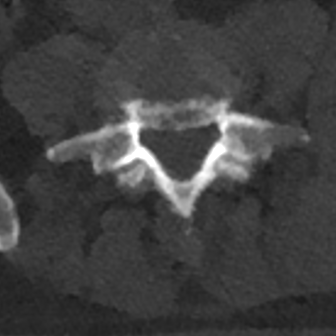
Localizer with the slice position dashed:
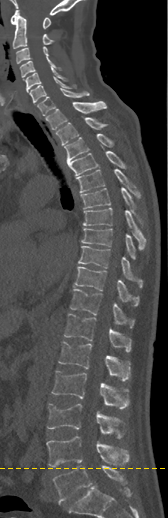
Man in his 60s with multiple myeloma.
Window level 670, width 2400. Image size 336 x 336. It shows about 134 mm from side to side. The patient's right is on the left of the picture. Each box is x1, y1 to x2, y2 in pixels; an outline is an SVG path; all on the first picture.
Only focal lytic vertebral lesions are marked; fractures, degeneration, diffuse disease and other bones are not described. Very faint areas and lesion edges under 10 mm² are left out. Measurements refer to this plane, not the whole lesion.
Top picture: spine CT, axial close-up, 40 keV virtual monoenergetic image; unenhanced low-dose dual-energy scan.
The slice cuts parts of L4 and L5.
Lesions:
9 mm osteolytic lesion, at x1=174 y1=111 x2=195 y2=122.